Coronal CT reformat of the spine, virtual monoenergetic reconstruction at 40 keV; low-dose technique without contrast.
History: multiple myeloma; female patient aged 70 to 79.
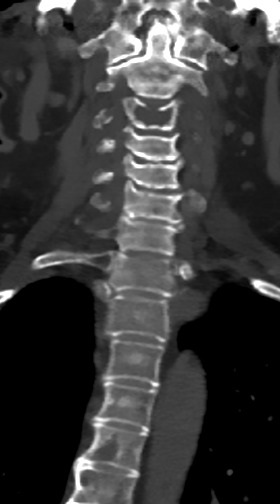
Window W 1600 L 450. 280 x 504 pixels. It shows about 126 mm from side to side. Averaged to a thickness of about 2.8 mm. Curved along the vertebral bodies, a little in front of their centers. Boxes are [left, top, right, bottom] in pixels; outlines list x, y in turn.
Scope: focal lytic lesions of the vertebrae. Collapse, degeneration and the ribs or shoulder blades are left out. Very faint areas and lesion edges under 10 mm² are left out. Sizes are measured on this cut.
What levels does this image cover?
The image shows C1 to T6.
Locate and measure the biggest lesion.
Focal osteolytic lesion, 17 by 8 mm, at [134, 106, 171, 125].
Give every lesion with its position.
Focal osteolytic lesion, 17 by 8 mm, at [134, 106, 171, 125].
Focal osteolytic lesion, 15 by 8 mm, at [93, 436, 116, 460].